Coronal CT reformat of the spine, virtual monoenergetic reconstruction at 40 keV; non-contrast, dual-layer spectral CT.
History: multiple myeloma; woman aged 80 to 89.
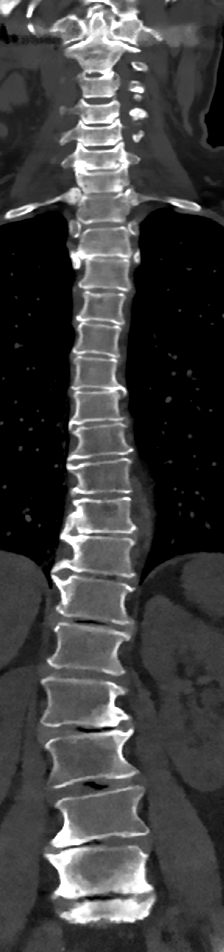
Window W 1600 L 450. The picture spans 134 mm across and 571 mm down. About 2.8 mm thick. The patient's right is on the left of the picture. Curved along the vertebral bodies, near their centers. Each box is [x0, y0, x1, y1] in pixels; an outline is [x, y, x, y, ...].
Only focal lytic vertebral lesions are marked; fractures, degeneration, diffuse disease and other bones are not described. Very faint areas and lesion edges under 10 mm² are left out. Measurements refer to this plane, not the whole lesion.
The image shows C1 to L5.
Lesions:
9 by 5 mm osteolytic lesion, at [87, 301, 95, 315]. Osteolytic lesion, 8 by 5 mm, at [102, 503, 115, 511].
Summary: two osteolytic lesions.